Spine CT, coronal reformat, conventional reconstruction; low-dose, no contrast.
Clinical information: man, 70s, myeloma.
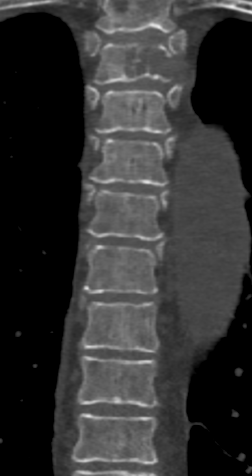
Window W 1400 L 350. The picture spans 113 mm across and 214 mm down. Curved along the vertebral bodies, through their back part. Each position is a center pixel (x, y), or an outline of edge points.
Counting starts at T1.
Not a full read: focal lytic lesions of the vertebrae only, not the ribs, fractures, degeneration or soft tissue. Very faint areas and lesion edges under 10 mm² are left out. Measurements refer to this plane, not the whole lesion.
The image shows T1 to T10.
Recorded lesions:
- Focal osteolytic lesion, partly visible, at center (121, 5).
- Focal osteolytic lesion, 16 x 12 mm, at center (152, 62).